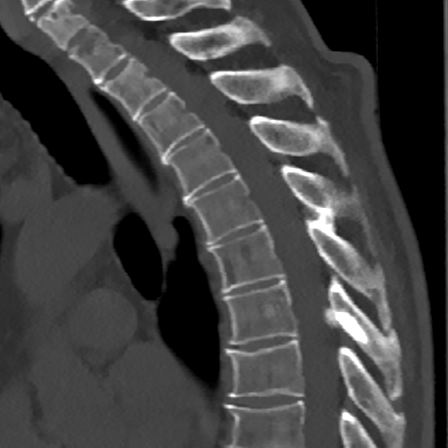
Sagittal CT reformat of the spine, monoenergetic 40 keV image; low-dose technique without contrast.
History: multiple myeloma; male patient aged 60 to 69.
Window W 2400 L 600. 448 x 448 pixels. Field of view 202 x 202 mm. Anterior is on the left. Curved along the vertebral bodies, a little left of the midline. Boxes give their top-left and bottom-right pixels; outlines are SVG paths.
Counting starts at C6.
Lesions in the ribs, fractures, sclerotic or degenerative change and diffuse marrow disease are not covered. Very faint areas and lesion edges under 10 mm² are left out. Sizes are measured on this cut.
Vertebrae in view: C6 to T9.
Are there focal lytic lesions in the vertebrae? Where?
8 x 5 mm focal lytic lesion, at x1=79 y1=42 x2=93 y2=54. 11 x 6 mm focal lytic lesion, at x1=170 y1=100 x2=191 y2=114. 12 x 5 mm focal lytic lesion, at x1=223 y1=258 x2=237 y2=283. Focal lytic lesion, 10 x 4 mm, at x1=241 y1=245 x2=251 y2=264. Focal lytic lesion, 8 x 6 mm, at x1=238 y1=428 x2=253 y2=443.
Summary: five focal lytic lesions. Largest: 12 x 5 mm.